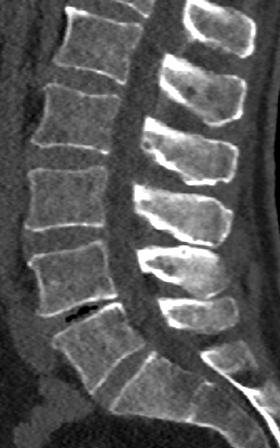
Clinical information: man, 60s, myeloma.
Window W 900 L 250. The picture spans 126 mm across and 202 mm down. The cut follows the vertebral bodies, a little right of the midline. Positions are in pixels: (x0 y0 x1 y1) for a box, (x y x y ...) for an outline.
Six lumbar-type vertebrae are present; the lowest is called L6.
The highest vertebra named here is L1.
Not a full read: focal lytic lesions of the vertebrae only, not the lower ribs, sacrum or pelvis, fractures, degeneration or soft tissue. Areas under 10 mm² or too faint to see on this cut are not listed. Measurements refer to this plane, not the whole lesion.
Spine CT, sagittal reformat, standard (polyenergetic) image; non-contrast, dual-layer spectral CT.
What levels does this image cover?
Vertebrae in view: L1 to L6.
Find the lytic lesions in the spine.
Focal osteolytic lesion, 6 by 5 mm, at (55 131 66 141).